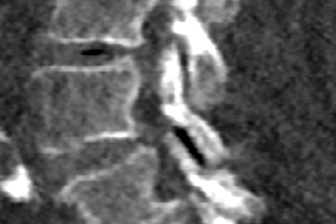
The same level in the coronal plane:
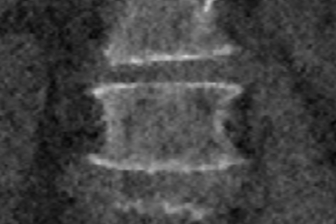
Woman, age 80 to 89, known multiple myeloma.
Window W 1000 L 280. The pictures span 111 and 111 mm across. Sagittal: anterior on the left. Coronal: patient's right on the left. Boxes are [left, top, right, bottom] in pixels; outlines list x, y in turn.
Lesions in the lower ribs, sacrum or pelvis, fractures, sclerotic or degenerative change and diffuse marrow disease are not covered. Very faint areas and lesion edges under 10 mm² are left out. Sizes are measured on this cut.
Two enlarged CT reformats of a vertebra, sagittal then coronal, conventional reconstruction; non-contrast, dual-layer spectral CT.
The pictures show the lumbar spine.
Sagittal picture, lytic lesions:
| Finding | Size | Location |
|---|---|---|
| lytic lesion | 5 x 3 mm | [51, 81, 61, 95] |
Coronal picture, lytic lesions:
| Finding | Size | Location |
|---|---|---|
| lytic lesion | 8 x 5 mm | [193, 96, 216, 114] |
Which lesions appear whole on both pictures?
Sagittal [51, 81, 61, 95] matches coronal [193, 96, 216, 114]; AP 3 mm, transverse 8 mm, craniocaudal 6 mm.